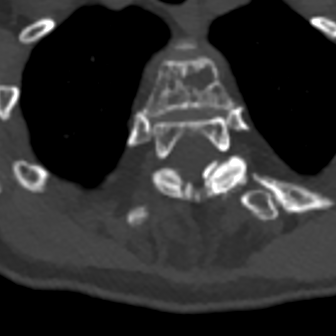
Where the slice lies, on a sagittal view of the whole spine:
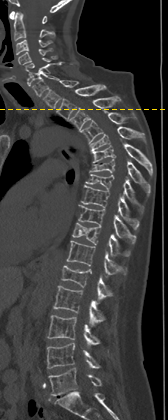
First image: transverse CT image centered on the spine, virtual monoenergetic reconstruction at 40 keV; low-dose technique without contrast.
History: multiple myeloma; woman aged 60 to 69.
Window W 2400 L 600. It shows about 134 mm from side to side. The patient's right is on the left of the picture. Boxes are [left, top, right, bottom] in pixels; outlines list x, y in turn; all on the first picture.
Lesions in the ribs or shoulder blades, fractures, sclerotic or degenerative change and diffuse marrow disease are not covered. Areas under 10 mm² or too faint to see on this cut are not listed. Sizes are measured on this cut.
Levels in the slice: T2, T3 and T4.
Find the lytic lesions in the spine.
- 12 by 6 mm focal lytic lesion, in 2 parts (size of the first), [154, 78, 174, 101] and [168, 95, 179, 104].
- 14 by 8 mm focal lytic lesion, at [181, 67, 214, 91].
- 7 by 4 mm focal lytic lesion, at [161, 129, 174, 143].